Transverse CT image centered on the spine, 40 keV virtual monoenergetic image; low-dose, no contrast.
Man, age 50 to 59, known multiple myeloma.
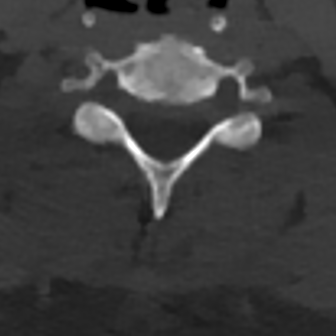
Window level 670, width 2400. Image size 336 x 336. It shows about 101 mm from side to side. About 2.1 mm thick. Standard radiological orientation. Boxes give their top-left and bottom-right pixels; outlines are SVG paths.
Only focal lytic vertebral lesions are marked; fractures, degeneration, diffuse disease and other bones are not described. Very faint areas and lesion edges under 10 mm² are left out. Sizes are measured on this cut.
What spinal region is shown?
Cervical spine.
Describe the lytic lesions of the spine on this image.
No lytic lesion is recorded on this cut.